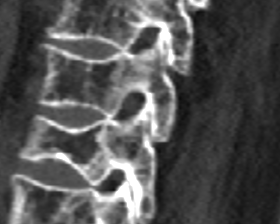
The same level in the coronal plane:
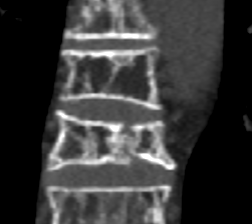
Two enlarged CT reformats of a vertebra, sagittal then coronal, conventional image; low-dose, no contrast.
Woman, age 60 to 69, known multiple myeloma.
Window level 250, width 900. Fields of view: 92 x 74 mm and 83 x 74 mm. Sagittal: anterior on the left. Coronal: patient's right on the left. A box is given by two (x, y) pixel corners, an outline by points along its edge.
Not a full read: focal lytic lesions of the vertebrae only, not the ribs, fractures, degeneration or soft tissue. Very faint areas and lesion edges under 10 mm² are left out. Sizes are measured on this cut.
The pictures show the thoracic spine.
Centered on T10. Also in view: T9, T11 and T12.
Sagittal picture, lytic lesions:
- Partly shown osteolytic lesion, at (73, 0)-(127, 35).
- 25 mm osteolytic lesion, at (48, 57)-(115, 102).
- 18 mm osteolytic lesion, at (42, 128)-(97, 163).
- 5 mm osteolytic lesion, at (125, 142)-(136, 157).
- Partly shown osteolytic lesion, at (30, 186)-(62, 223).
- Partly shown osteolytic lesion, at (74, 204)-(91, 223).
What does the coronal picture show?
10 mm osteolytic lesion, at (86, 10)-(111, 32).
15 mm osteolytic lesion, in 2 parts (size of the first), (112, 55)-(149, 99) and (71, 57)-(111, 92).
10 mm osteolytic lesion, in 4 parts (size of the first), (92, 126)-(108, 152), (62, 139)-(79, 158), (139, 130)-(149, 149) and (69, 123)-(87, 136).
Partly shown osteolytic lesion, at (62, 193)-(96, 223).